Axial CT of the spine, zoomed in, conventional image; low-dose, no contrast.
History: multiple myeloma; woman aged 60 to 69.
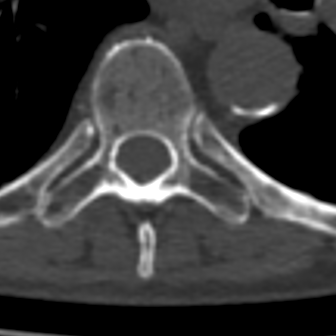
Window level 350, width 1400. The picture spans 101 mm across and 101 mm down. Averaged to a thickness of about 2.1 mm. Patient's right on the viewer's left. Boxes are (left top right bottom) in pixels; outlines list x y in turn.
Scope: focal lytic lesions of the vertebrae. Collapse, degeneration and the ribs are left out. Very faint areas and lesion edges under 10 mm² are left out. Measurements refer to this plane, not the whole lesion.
Region: thoracic spine.
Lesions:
| Finding | Size | Location |
|---|---|---|
| lytic lesion | 0.7 x 0.5 cm | (100 84 117 107) |